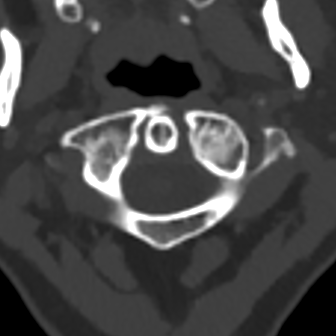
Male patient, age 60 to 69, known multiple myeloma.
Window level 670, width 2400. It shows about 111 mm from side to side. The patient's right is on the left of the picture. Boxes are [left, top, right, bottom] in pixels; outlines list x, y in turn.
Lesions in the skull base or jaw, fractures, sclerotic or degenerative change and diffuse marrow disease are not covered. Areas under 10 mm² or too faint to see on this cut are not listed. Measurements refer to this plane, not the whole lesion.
Axial CT of the spine, zoomed in, virtual monoenergetic reconstruction at 40 keV; low-dose, no contrast.
The slice cuts parts of C1 and C2.
Vertebra: [62, 105, 295, 249].
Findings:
No lytic lesion was outlined on this cut.